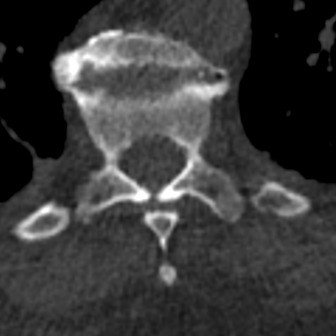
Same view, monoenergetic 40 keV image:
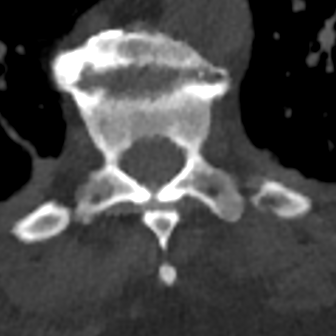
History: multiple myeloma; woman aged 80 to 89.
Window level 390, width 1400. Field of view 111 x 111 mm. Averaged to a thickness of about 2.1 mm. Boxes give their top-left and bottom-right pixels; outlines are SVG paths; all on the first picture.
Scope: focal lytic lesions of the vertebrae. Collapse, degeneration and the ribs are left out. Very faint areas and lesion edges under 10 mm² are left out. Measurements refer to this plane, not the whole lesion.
Top picture: spine CT, axial close-up, standard (polyenergetic) image; low-dose technique without contrast.
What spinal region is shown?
Thoracic spine.
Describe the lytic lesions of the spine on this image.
No lytic lesion was outlined on this cut.